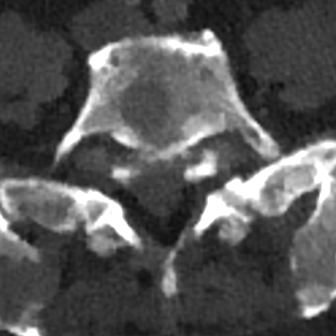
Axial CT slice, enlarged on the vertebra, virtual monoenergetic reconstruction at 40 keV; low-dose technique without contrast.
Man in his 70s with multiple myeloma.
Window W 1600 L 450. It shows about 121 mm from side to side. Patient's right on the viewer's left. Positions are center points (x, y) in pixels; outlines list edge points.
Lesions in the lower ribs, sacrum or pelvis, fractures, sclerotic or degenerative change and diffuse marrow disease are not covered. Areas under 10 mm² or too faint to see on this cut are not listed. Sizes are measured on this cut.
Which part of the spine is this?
The slice lies in the lumbar spine.
This is L5.
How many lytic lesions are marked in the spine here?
Two osteolytic lesions.
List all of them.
- Osteolytic lesion, 20 mm, outline (149, 81) (153, 81) (163, 91) (168, 102) (165, 108) (166, 114) (161, 118) (163, 121) (161, 127) (155, 126) (149, 134) (142, 134) (139, 126) (130, 125) (122, 117) (119, 98) (123, 98) (124, 93) (134, 83) (145, 85).
- Osteolytic lesion, 5 mm, at center (206, 73).